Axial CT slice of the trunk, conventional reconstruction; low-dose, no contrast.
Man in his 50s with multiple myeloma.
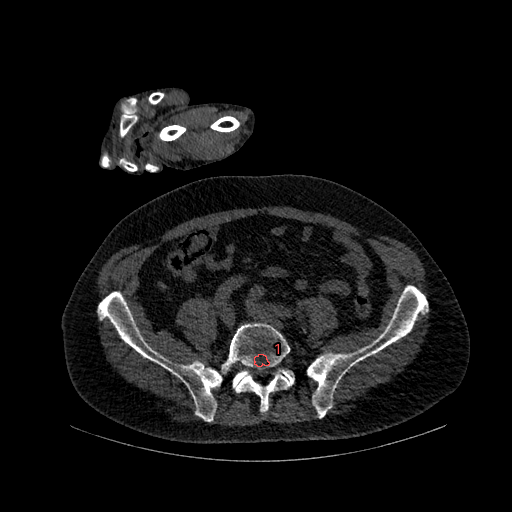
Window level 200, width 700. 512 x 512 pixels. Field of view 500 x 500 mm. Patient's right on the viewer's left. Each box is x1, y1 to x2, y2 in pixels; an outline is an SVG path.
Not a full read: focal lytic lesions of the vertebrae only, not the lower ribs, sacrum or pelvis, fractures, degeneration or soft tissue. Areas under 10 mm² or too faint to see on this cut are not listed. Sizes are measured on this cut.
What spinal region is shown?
Region: lumbar spine.
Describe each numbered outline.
1. Lytic lesion, 14 mm, at x1=255 y1=355 x2=268 y2=365; attenuation near 0 HU.